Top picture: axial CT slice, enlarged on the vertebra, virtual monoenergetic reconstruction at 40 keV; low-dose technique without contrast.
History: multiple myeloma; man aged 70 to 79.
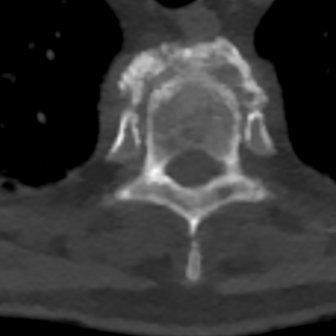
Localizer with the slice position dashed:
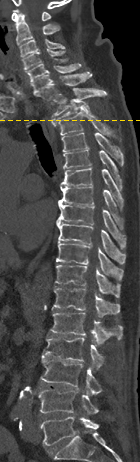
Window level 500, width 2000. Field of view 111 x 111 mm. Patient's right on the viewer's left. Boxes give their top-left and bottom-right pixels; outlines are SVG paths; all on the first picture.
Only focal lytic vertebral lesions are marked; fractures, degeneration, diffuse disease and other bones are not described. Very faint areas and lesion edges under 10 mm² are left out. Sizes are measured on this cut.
The slice cuts parts of T2 and T3.
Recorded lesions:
No lytic lesion was outlined on this cut.